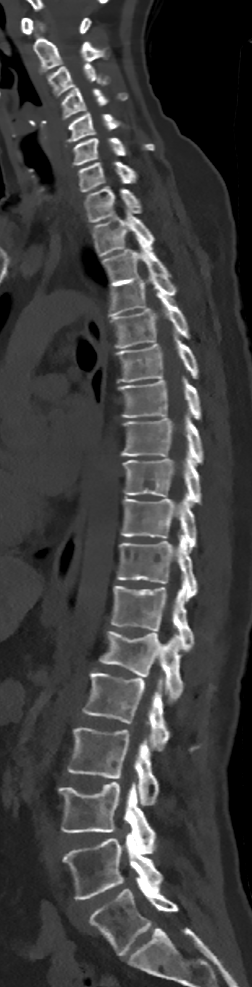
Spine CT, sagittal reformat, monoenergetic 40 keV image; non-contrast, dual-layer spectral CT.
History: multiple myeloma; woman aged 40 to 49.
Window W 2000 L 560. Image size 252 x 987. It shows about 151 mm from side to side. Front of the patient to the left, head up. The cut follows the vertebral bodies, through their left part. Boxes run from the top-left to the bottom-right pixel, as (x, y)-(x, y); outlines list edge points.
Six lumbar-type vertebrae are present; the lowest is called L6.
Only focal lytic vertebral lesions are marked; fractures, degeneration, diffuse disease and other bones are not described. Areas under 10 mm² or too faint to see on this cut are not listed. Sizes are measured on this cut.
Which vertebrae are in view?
Levels shown: C1 to L6.
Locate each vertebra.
C1: (22, 18)-(90, 34)
C2: (33, 38)-(106, 70)
C3: (48, 63)-(108, 94)
C4: (61, 87)-(126, 117)
C5: (69, 113)-(117, 141)
C6: (73, 137)-(153, 164)
C7: (79, 163)-(135, 191)
T1: (84, 187)-(140, 221)
T2: (92, 210)-(153, 255)
T3: (103, 239)-(169, 284)
T4: (110, 272)-(175, 315)
T5: (112, 295)-(188, 348)
T6: (117, 337)-(196, 381)
T7: (120, 380)-(200, 418)
T8: (123, 418)-(201, 463)
T9: (123, 456)-(201, 504)
T10: (121, 499)-(196, 548)
T11: (118, 538)-(196, 599)
T12: (111, 585)-(193, 650)
L1: (100, 631)-(183, 702)
L2: (84, 673)-(169, 749)
L3: (68, 728)-(157, 805)
L4: (59, 783)-(154, 852)
L5: (62, 834)-(161, 899)
L6: (90, 879)-(177, 955)
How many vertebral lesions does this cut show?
Five osteolytic lesions.
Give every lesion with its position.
- Osteolytic lesion, 6 x 5 mm, at (110, 221)-(118, 228).
- Osteolytic lesion, 5 x 3 mm, at (114, 262)-(118, 269).
- Osteolytic lesion, 8 x 4 mm, at (127, 324)-(135, 336).
- Osteolytic lesion, 14 x 9 mm, at (142, 467)-(156, 489).
- Osteolytic lesion, 6 x 3 mm, at (154, 553)-(159, 561).